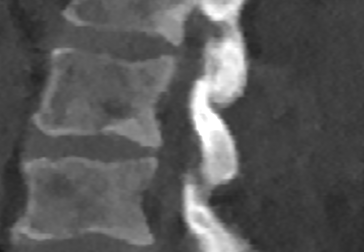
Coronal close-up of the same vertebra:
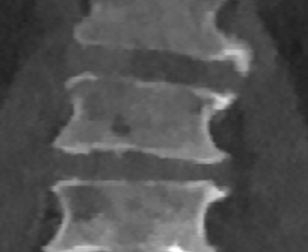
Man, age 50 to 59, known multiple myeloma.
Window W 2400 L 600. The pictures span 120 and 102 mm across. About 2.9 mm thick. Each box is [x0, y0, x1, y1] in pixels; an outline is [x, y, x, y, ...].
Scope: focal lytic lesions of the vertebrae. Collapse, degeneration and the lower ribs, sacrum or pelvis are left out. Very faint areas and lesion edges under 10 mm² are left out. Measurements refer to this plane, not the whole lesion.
Two enlarged CT reformats of a vertebra, sagittal then coronal, monoenergetic 40 keV image; non-contrast, dual-layer spectral CT.
Lumbar spine.
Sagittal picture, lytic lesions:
- 10 x 7 mm focal osteolytic lesion, at [99, 98, 130, 118].
- 10 x 7 mm focal osteolytic lesion, at [46, 174, 74, 196].
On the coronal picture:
- 8 x 6 mm focal osteolytic lesion, at [111, 115, 129, 136].
- 5 x 3 mm focal osteolytic lesion, at [191, 100, 203, 112].
- 14 x 12 mm focal osteolytic lesion, at [68, 186, 105, 221].
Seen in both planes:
The lesion at [99, 98, 130, 118] (sagittal) is the one at [111, 115, 129, 136] (coronal): 10 mm front to back, 6 mm side to side, 7 mm tall.